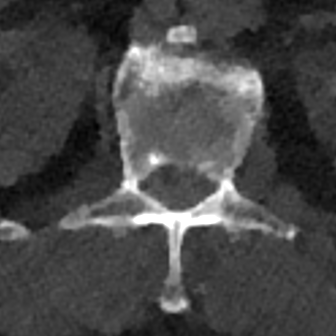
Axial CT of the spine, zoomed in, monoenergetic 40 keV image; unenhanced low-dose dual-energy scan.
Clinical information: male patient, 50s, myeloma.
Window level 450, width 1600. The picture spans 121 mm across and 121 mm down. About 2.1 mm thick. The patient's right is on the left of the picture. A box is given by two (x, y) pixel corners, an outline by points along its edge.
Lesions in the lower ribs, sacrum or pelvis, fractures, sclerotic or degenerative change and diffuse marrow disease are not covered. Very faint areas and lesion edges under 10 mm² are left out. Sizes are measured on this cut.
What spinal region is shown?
The slice lies in the lumbar spine.
The vertebra's cross-section is at (61, 26)-(293, 309).
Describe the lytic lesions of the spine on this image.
No lytic lesion is recorded on this cut.